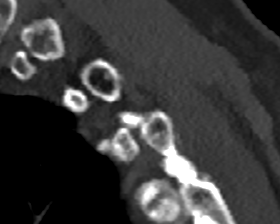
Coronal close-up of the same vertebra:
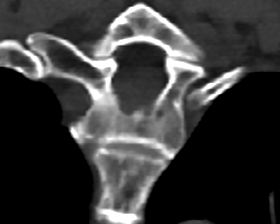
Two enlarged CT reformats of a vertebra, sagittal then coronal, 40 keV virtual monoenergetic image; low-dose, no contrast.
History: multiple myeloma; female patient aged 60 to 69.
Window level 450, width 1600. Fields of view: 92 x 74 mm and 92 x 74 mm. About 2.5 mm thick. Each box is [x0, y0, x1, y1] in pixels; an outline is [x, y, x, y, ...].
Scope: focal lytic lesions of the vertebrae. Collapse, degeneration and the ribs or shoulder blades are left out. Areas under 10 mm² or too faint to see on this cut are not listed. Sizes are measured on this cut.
Region: cervical and thoracic spine.
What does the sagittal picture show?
- Focal osteolytic lesion, 8 x 5 mm, at [92, 71, 111, 91].
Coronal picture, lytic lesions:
Focal osteolytic lesion, 12 x 5 mm, outline [57, 51, 65, 51, 76, 57, 87, 67, 87, 71, 67, 68, 59, 60].
Focal osteolytic lesion, 11 x 4 mm, seen as 2 separate areas, of which the first was measured, [156, 89, 178, 118] and [141, 120, 150, 137].
Focal osteolytic lesion, 9 x 4 mm, at [124, 177, 140, 201].
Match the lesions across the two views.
The lesion at [92, 71, 111, 91] (sagittal) is the one at [56, 51, 87, 71] (coronal).